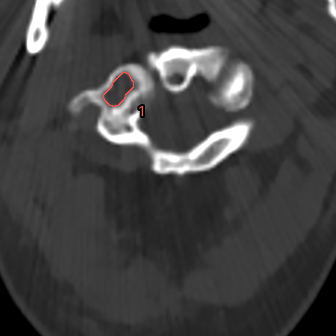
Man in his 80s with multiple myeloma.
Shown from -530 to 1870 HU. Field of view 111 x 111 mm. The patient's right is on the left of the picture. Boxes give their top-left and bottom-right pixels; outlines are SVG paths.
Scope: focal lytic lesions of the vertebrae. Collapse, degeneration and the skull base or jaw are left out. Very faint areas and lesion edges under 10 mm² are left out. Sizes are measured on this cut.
Spine CT, axial close-up, virtual monoenergetic reconstruction at 40 keV; non-contrast, dual-layer spectral CT.
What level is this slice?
The slice cuts parts of C1 and C2.
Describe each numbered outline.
1. Lytic lesion, 12 x 6 mm, outline M123 73L128 75L132 86L117 104H110L104 95Z.